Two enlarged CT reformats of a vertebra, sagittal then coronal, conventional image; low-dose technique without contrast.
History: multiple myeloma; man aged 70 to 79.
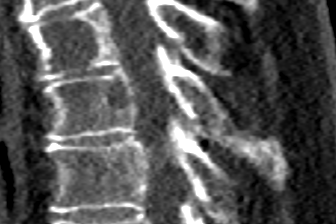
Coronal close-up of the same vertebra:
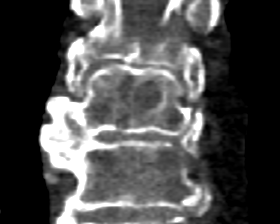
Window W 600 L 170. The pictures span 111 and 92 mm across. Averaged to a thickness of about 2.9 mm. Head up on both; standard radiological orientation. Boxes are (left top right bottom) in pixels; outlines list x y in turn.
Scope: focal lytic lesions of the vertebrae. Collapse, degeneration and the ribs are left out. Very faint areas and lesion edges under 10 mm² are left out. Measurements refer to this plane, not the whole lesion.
Thoracic spine.
The pictures are centered on T6. Neighbors in view: T4, T5, T7 and T8.
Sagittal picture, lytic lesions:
Focal lytic lesion, 19 mm, at (43 20 97 71). Focal lytic lesion, 9 mm, at (108 81 127 108).
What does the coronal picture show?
Focal lytic lesion, 12 mm, at (160 14 183 50). Focal lytic lesion, 7 mm, at (91 103 109 121). 14 mm focal lytic lesion, at (119 75 159 110). 6 mm focal lytic lesion, at (167 112 180 129). 8 mm focal lytic lesion, at (90 152 112 171). Focal lytic lesion, 9 mm, seen as 2 separate areas, of which the first was measured, (156 148 180 171) and (166 177 189 202).
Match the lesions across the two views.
The lesion at (108 81 127 108) (sagittal) is the one at (119 75 159 110) (coronal): 6 mm front to back, 13 mm side to side, 12 mm tall.